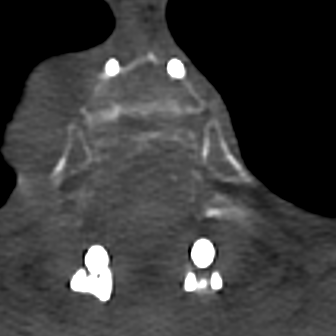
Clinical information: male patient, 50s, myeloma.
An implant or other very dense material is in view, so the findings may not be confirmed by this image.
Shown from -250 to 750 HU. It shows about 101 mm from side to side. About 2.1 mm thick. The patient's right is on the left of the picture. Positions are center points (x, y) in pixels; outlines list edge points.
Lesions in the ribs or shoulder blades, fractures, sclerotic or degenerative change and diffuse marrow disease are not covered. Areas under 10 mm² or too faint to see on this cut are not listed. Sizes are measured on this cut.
Axial CT slice, enlarged on the vertebra, standard (polyenergetic) image; low-dose technique without contrast.
Region: thoracic spine.
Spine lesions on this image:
Focal osteolytic lesion, 8 x 6 mm, at center (147, 73).
In all, one focal osteolytic lesion on this image.